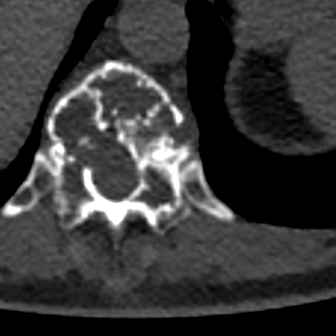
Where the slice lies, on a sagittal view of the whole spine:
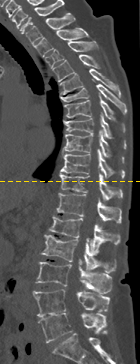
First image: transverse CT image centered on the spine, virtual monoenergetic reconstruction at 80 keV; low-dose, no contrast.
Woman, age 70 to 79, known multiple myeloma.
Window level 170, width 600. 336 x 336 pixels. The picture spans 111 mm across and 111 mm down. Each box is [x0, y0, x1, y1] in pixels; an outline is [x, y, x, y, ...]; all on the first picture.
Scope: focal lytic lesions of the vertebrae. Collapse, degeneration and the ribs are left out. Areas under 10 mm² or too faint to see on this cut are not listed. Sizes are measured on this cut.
The slice passes through T11.
The vertebra's cross-section is at [49, 63, 183, 228].
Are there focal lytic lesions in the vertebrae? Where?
[{"label": "osteolytic lesion", "size": "34 x 13 mm", "location": "in 3 parts (size of the first), outline [80, 96, 87, 97, 95, 109, 92, 113, 92, 132, 84, 133, 78, 138, 84, 156, 81, 180, 86, 197, 76, 198, 64, 189, 64, 168, 75, 160, 75, 156, 67, 153, 64, 142, 55, 132, 55, 118, 71, 99], [92, 72, 160, 123] and outline [163, 105, 168, 107, 173, 121, 181, 130, 181, 135, 174, 139, 166, 131, 162, 131, 159, 136, 151, 139, 139, 136, 138, 129, 141, 126, 149, 127, 156, 122]"}]